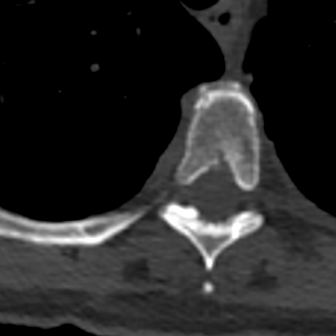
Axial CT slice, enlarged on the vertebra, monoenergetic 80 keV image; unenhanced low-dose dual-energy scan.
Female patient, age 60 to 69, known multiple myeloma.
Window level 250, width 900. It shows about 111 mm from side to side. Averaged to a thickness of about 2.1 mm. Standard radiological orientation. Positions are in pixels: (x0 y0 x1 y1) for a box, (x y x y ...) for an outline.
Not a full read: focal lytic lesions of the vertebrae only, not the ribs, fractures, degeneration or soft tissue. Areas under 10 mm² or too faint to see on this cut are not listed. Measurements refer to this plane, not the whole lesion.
The slice lies in the thoracic spine.
The slice cuts parts of T4 and T5.
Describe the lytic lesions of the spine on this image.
Osteolytic lesion, 6 x 3 mm, at (242 140 252 157).